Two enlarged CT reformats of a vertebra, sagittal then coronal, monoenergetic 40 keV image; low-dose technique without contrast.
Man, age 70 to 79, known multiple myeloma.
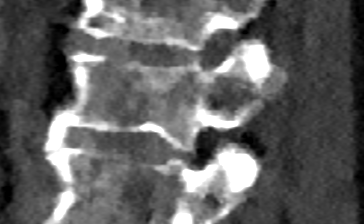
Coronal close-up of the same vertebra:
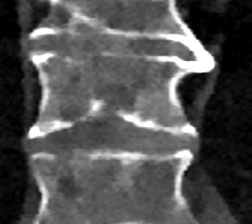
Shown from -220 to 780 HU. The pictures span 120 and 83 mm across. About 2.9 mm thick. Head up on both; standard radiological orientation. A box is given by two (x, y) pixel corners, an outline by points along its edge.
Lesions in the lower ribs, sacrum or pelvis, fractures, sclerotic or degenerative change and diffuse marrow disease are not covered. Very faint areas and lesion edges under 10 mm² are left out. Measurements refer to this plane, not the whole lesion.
The pictures show the thoracic and lumbar spine.
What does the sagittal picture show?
| Label | Size on this cut | Position |
|---|---|---|
| focal lytic lesion | 5 mm | (90, 16)-(103, 27) |
| focal lytic lesion | 13 mm | (109, 105)-(147, 119) |
| focal lytic lesion | 8 mm | (209, 92)-(234, 107) |
| focal lytic lesion | partly visible | outline (127, 181) (146, 181) (153, 185) (154, 188) (148, 199) (148, 206) (153, 211) (148, 223) (137, 223) (137, 210) (128, 201) (120, 198) |
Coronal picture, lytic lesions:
| Label | Size on this cut | Position |
|---|---|---|
| focal lytic lesion | 8 mm | outline (58, 5) (70, 13) (67, 22) (61, 26) (48, 23) (51, 13) |
| focal lytic lesion | 5 mm | (107, 14)-(121, 27) |
| focal lytic lesion | 10 mm | outline (71, 100) (87, 100) (88, 106) (85, 111) (72, 113) (68, 119) (62, 115) (60, 108) (69, 106) |
| focal lytic lesion | 13 mm | outline (107, 84) (118, 84) (127, 88) (135, 86) (132, 106) (128, 108) (108, 107) (107, 101) (98, 92) (100, 87) |
| focal lytic lesion | 8 mm | outline (64, 176) (72, 176) (79, 188) (79, 191) (72, 197) (65, 196) (57, 185) |
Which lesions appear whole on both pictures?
The lesion at (109, 105)-(147, 119) (sagittal) is the one at (60, 100)-(88, 119) (coronal): 13 mm front to back, 9 mm side to side, 6 mm tall.